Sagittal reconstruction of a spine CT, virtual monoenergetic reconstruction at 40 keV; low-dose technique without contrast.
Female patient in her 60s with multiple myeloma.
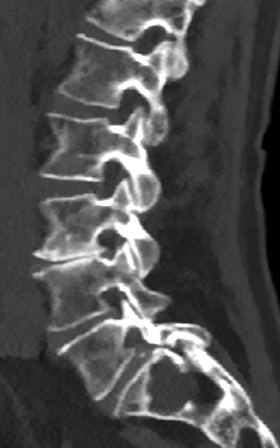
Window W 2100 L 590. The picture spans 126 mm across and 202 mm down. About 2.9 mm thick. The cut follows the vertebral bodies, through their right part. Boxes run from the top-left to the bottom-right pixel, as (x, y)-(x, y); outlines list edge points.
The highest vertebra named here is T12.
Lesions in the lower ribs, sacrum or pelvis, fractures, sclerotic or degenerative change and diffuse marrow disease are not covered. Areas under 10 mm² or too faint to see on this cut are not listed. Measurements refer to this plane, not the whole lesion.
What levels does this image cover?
Levels shown: T12 to L5.
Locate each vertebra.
T12: (85, 0)-(193, 77); L1: (59, 34)-(171, 144); L2: (40, 107)-(160, 211); L3: (35, 179)-(158, 275); L4: (35, 244)-(167, 330); L5: (59, 303)-(208, 400)
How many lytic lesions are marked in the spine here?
Four focal lytic lesions.
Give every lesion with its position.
- Focal lytic lesion, 8 mm, at (140, 2)-(152, 18).
- Focal lytic lesion, 17 mm, outline (90, 125) (92, 127) (91, 136) (97, 136) (97, 147) (99, 150) (97, 151) (97, 155) (90, 156) (85, 153) (69, 155) (67, 149) (72, 148) (75, 143) (82, 140) (81, 138) (85, 128).
- Focal lytic lesion, 14 mm, outline (78, 201) (82, 201) (82, 208) (79, 210) (79, 214) (74, 215) (73, 213) (68, 213) (65, 217) (65, 222) (62, 223) (55, 210) (52, 208) (52, 203) (69, 202) (71, 204).
- Focal lytic lesion, 8 mm, at (81, 274)-(95, 289).